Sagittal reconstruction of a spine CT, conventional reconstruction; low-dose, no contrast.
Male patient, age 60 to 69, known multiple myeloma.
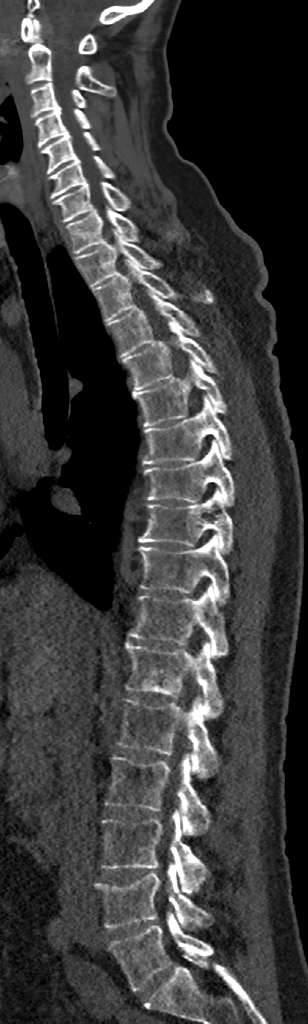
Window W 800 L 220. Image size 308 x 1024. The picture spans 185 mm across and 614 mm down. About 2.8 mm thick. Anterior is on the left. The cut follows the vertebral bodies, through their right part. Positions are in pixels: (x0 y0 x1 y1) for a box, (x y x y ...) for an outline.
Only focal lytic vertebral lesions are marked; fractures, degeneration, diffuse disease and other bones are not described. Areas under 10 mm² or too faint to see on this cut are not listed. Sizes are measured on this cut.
Levels shown: C1 to L5.
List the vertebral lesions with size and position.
| Finding | Size | Location |
|---|---|---|
| lytic lesion | 0.8 x 0.6 cm | (35 53 47 63) |
| lytic lesion | 1.0 x 0.5 cm | (174 428 183 444) |
| lytic lesion | 0.6 x 0.4 cm | (175 473 182 481) |
| lytic lesion | 0.6 x 0.4 cm | (195 487 201 495) |
| lytic lesion | 1.1 x 0.7 cm | (202 510 219 522) |
| lytic lesion | 1.6 x 1.0 cm, attenuation near 30 HU | (173 554 190 580) |
| lytic lesion | 0.9 x 0.4 cm | (127 721 133 735) |
| lytic lesion | 1.2 x 0.8 cm, attenuation near 20 HU | (155 712 169 730) |
| lytic lesion | 1.0 x 0.8 cm, attenuation near -30 HU | (125 767 140 779) |
| lytic lesion | 0.5 x 0.3 cm | (135 797 141 803) |
| lytic lesion | 0.6 x 0.3 cm | (134 969 141 977) |